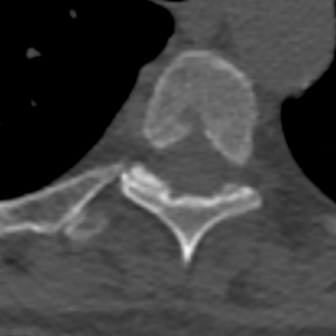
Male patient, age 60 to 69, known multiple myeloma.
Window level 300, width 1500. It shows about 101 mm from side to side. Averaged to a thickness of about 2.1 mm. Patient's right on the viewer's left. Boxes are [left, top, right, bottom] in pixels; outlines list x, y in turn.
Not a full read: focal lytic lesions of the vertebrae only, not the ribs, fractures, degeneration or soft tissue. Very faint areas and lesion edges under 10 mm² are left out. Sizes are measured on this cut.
Axial CT slice, enlarged on the vertebra, conventional image; low-dose, no contrast.
Thoracic spine.
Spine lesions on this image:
[{"label": "osteolytic lesion", "size": "10 x 7 mm", "location": "[178, 106, 203, 137]"}]